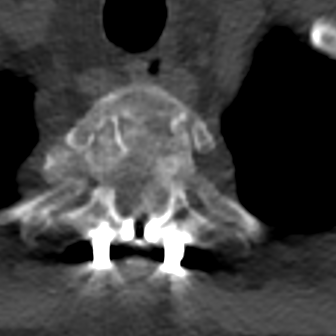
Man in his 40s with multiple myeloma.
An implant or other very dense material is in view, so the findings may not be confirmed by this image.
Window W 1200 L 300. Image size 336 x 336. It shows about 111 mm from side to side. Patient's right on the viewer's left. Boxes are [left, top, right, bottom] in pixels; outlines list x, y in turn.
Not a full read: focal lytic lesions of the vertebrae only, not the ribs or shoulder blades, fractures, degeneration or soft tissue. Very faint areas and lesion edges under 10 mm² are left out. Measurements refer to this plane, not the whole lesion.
Spine CT, axial close-up, virtual monoenergetic reconstruction at 80 keV; low-dose, no contrast.
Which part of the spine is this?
Thoracic spine.
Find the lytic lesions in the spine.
No lytic lesion is recorded on this cut.